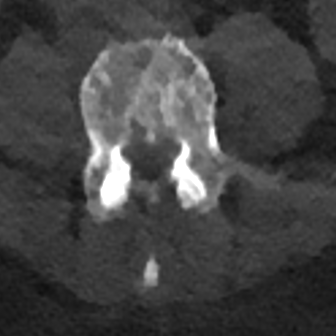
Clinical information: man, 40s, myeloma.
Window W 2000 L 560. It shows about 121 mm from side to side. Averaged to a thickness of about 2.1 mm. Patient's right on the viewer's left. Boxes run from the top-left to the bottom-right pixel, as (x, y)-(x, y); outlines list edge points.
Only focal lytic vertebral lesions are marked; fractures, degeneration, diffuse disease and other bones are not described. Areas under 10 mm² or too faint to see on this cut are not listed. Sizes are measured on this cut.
Axial CT of the spine, zoomed in, monoenergetic 40 keV image; low-dose, no contrast.
The slice lies in the lumbar spine.
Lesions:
Osteolytic lesion, 0.9 x 0.6 cm, at (130, 118)-(146, 141).
Osteolytic lesion, 0.8 x 0.6 cm, at (133, 48)-(151, 68).
Osteolytic lesion, 0.7 x 0.3 cm, at (155, 133)-(173, 141).
Osteolytic lesion, 1.1 x 0.5 cm, seen as 2 separate areas, of which the first was measured, (171, 50)-(195, 75) and (177, 91)-(197, 128).